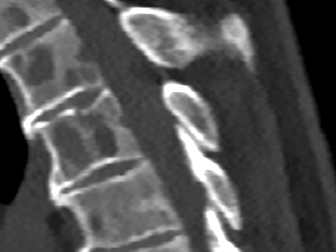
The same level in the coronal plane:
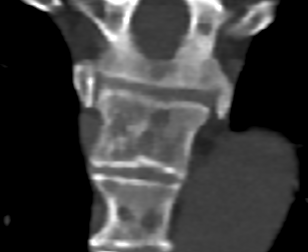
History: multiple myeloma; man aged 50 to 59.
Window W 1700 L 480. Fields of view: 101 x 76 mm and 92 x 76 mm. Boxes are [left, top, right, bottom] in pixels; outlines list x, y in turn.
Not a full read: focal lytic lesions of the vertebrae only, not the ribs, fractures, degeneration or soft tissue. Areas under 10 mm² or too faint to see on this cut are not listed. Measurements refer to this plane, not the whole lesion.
Two enlarged CT reformats of a vertebra, sagittal then coronal, 40 keV virtual monoenergetic image; non-contrast, dual-layer spectral CT.
Region: thoracic spine.
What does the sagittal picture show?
[{"label": "focal lytic lesion", "size": "7 x 4 mm", "location": "[9, 5, 27, 24]"},
{"label": "focal lytic lesion", "size": "11 x 7 mm", "location": "[28, 50, 51, 85]"},
{"label": "focal lytic lesion", "size": "9 x 5 mm", "location": "[65, 68, 94, 85]"},
{"label": "focal lytic lesion", "size": "17 x 10 mm", "location": "in 2 parts (size of the first), [52, 122, 91, 178] and outline [90, 114, 103, 114, 104, 124, 113, 133, 119, 147, 113, 156, 99, 156, 98, 146, 92, 137, 92, 129, 80, 125, 80, 117]"},
{"label": "focal lytic lesion", "size": "4 x 2 mm", "location": "[92, 217, 100, 231]"}]
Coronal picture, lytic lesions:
[{"label": "focal lytic lesion", "size": "16 x 6 mm", "location": "in 4 parts (size of the first), outline [162, 109, 168, 111, 168, 121, 160, 123, 156, 128, 149, 156, 139, 154, 138, 137, 150, 128, 151, 114], [110, 100, 134, 138], [114, 133, 134, 160] and [160, 138, 171, 165]"},
{"label": "focal lytic lesion", "size": "4 x 3 mm", "location": "[120, 207, 131, 218]"},
{"label": "focal lytic lesion", "size": "7 x 5 mm", "location": "[138, 211, 162, 230]"}]
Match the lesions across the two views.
The lesion at [92, 217, 100, 231] (sagittal) is the one at [138, 211, 162, 230] (coronal): 2 mm front to back, 7 mm side to side, 6 mm tall.